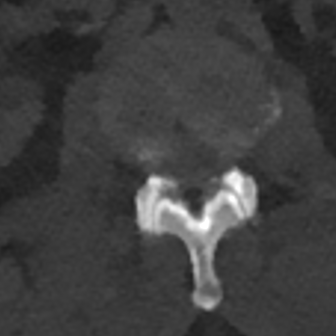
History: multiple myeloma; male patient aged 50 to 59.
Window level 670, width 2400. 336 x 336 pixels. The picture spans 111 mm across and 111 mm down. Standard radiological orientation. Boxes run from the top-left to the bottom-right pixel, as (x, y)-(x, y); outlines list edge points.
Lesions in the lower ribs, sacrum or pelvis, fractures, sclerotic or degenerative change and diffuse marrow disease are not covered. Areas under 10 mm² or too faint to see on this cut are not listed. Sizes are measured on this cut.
Axial CT slice, enlarged on the vertebra, virtual monoenergetic reconstruction at 40 keV; low-dose, no contrast.
Region: lumbar spine.
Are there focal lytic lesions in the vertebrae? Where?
No lytic lesion is recorded on this cut.